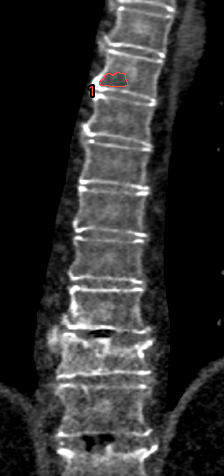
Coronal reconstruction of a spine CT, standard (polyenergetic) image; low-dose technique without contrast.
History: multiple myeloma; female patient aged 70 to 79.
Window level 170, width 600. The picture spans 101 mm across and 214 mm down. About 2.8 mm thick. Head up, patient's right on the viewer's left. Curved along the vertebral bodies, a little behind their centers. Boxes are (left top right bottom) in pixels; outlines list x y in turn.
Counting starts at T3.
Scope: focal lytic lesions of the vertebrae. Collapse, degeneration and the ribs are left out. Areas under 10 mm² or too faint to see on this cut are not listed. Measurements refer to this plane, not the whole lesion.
The image shows T3 to L1.
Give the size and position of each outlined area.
1. 12 x 6 mm focal lytic lesion, at (100 73 126 85).